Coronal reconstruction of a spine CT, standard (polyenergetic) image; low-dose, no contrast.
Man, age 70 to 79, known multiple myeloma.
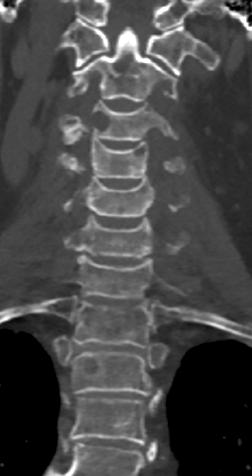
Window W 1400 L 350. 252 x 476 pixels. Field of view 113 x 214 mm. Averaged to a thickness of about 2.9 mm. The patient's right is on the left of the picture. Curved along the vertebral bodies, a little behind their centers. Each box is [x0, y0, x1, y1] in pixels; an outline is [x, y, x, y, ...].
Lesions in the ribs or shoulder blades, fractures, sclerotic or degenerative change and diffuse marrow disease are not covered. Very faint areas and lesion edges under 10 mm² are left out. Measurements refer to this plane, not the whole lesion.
Levels shown: C1 to T4.
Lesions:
- Osteolytic lesion, 10 x 8 mm, at [88, 112, 109, 130].
- Osteolytic lesion, 5 x 2 mm, at [136, 148, 145, 154].
- Osteolytic lesion, 7 x 3 mm, at [87, 265, 100, 272].
- Osteolytic lesion, 6 x 5 mm, at [87, 361, 98, 372].